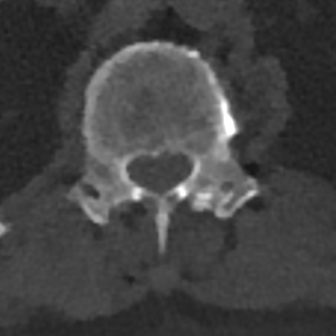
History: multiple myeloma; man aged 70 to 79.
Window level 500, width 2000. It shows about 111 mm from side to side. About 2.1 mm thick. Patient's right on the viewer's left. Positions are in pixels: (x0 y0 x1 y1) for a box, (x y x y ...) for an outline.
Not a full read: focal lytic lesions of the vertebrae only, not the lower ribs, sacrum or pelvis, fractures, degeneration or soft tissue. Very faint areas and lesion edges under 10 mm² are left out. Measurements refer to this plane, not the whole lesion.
Spine CT, axial close-up, virtual monoenergetic reconstruction at 40 keV; low-dose, no contrast.
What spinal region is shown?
Region: lumbar spine.
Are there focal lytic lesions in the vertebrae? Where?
No lytic lesion was outlined on this cut.